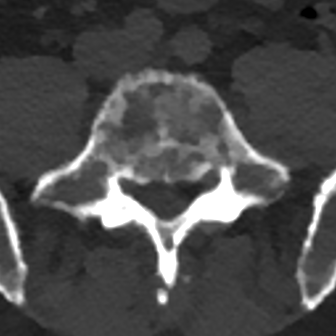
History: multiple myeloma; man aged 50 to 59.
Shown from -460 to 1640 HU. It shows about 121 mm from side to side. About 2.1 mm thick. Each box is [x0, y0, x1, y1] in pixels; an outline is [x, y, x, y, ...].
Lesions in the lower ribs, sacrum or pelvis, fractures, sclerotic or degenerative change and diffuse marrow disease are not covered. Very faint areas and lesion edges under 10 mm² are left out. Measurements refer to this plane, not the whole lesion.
Axial CT slice, enlarged on the vertebra, monoenergetic 40 keV image; low-dose, no contrast.
Lumbar spine.
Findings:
[{"label": "lytic lesion", "size": "2.0 x 0.7 cm", "location": "outline [92, 162, 100, 162, 106, 165, 106, 173, 78, 190, 69, 187, 68, 193, 61, 195, 60, 192, 64, 189, 58, 187, 57, 184, 61, 180, 79, 180]"},
{"label": "lytic lesion", "size": "3.0 x 1.7 cm", "location": "outline [158, 83, 171, 85, 172, 91, 165, 89, 151, 100, 151, 117, 156, 120, 156, 126, 151, 131, 139, 137, 123, 139, 110, 129, 99, 127, 103, 122, 110, 122, 113, 127, 120, 125, 123, 113, 128, 107, 124, 93, 137, 93, 142, 98, 148, 98, 149, 86]"},
{"label": "lytic lesion", "size": "2.0 x 1.0 cm", "location": "in 4 parts (size of the first), outline [168, 148, 177, 149, 179, 163, 193, 151, 203, 154, 204, 159, 199, 161, 193, 158, 188, 166, 187, 174, 169, 176, 168, 166, 165, 163, 158, 161, 156, 167, 150, 165, 152, 157, 160, 155], [234, 164, 273, 197], [200, 102, 222, 134] and [179, 130, 196, 145]"}]